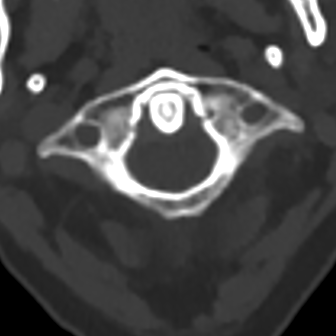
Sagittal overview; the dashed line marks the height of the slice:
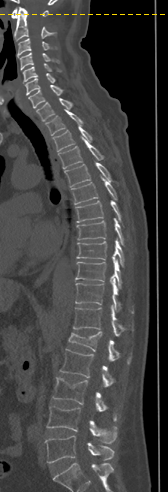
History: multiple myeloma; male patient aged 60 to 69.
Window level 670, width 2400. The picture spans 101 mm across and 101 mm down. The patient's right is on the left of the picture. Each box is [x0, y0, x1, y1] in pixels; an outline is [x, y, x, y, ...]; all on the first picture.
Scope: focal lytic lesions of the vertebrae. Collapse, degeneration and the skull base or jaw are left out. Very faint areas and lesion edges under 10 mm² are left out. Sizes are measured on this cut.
First image: axial CT of the spine, zoomed in, monoenergetic 40 keV image; low-dose technique without contrast.
The slice cuts parts of C1 and C2.
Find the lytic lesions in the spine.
No lytic lesion was outlined on this cut.